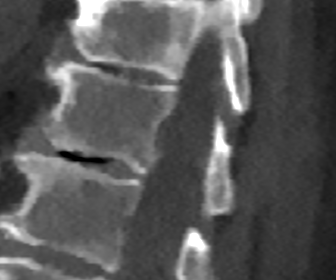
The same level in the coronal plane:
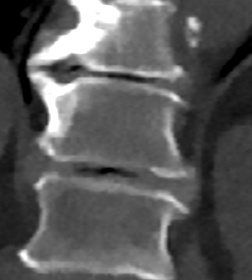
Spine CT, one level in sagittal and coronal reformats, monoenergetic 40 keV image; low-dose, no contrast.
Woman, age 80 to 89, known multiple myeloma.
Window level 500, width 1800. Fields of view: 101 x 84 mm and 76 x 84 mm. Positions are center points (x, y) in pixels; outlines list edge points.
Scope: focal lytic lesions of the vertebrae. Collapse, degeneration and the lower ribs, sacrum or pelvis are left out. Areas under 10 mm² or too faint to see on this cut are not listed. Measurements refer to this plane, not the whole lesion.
Region: thoracic and lumbar spine.
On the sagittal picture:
No lytic lesion is recorded on this cut.
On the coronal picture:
No lytic lesion was outlined on this cut.